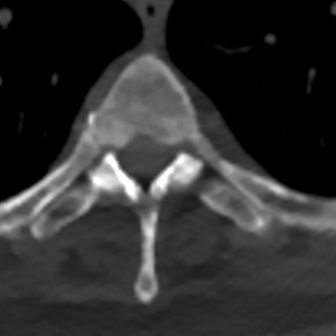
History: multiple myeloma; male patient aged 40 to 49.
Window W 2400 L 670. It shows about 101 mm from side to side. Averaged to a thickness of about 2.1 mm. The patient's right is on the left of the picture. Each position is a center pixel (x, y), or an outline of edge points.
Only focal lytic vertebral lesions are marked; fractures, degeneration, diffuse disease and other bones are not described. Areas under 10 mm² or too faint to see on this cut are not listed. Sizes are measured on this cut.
Axial CT slice, enlarged on the vertebra, virtual monoenergetic reconstruction at 40 keV; low-dose technique without contrast.
Region: thoracic spine.
The slice cuts parts of T3 and T4.
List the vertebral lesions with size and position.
No lytic lesion is recorded on this cut.